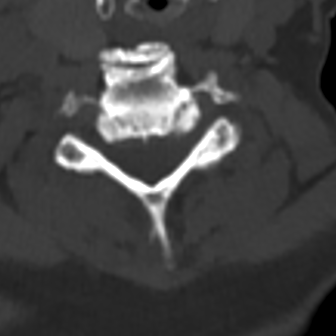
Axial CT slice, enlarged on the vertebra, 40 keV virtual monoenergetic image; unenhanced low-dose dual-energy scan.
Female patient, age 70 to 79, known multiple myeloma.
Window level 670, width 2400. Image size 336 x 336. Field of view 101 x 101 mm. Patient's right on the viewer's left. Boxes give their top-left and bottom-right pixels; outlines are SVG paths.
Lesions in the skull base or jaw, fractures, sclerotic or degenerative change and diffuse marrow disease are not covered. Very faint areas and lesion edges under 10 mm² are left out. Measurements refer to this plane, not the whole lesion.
Region: cervical spine.
Recorded lesions:
8 by 4 mm focal lytic lesion, at x1=131 y1=79 x2=157 y2=91.
In all, one focal lytic lesion on this image.